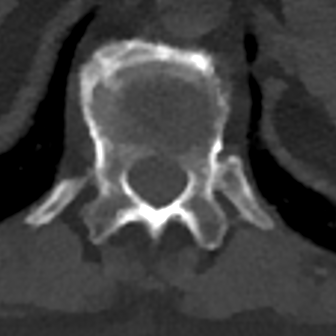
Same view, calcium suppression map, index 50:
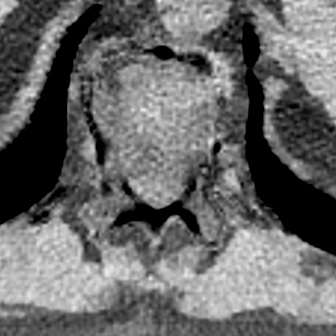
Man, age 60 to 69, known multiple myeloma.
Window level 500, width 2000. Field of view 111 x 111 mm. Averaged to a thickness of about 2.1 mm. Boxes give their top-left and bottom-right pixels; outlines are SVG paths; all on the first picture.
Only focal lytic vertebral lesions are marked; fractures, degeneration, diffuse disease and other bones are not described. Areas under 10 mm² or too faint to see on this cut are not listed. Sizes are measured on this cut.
Top picture: axial CT of the spine, zoomed in, 40 keV virtual monoenergetic image; low-dose technique without contrast.
Thoracic spine.
This is T12.
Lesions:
Focal osteolytic lesion, 33 mm, seen as 2 separate areas, of which the first was measured, outline M156 76L163 83L168 77L179 78L180 84L190 83L208 95L210 103L219 110L210 122L213 133L207 140L204 156L201 139L197 145L192 143L188 151L176 154L161 133L155 139L143 129L141 80Z and x1=125 y1=80 x2=136 y2=115.
Summary: one focal osteolytic lesion.